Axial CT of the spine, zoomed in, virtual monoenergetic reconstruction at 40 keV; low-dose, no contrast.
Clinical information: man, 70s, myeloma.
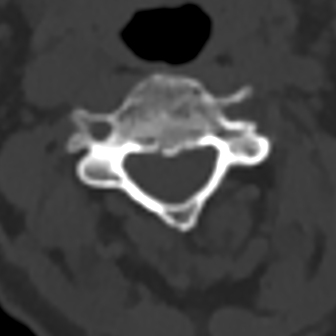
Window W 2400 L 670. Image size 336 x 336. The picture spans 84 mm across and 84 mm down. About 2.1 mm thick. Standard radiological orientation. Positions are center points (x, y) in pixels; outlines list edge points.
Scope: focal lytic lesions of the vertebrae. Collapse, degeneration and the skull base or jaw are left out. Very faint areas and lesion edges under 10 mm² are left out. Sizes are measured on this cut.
Cervical spine.
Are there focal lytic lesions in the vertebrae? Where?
No lytic lesion was outlined on this cut.